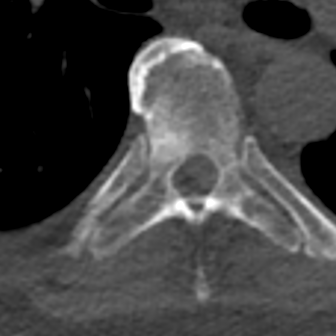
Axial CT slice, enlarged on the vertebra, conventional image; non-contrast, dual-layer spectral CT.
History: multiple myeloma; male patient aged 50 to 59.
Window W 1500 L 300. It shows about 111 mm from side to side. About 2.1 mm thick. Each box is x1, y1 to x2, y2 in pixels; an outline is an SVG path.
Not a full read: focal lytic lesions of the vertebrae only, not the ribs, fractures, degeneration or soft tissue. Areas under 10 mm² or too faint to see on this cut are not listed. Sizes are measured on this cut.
Region: thoracic spine.
Findings:
No focal lytic lesion is marked on this image.